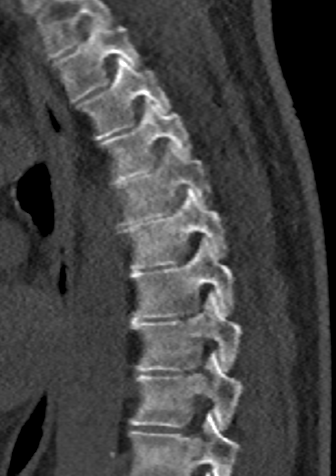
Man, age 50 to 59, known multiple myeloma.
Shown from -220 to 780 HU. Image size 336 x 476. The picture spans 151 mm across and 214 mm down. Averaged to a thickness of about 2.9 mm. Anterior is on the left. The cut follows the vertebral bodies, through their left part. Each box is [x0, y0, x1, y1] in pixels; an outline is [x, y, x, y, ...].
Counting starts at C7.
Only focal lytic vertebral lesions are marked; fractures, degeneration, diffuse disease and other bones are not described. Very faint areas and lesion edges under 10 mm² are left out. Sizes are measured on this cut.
Sagittal CT reformat of the spine, conventional image; low-dose technique without contrast.
Levels shown: C7 to T10.
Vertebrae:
C7: [21, 0, 46, 12]; T1: [36, 0, 112, 56]; T2: [55, 21, 140, 101]; T3: [78, 59, 170, 138]; T4: [100, 102, 192, 181]; T5: [117, 145, 209, 222]; T6: [127, 189, 227, 269]; T7: [131, 239, 233, 318]; T8: [132, 292, 240, 370]; T9: [130, 354, 242, 428]; T10: [130, 414, 237, 475]
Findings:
Focal osteolytic lesion, 13 by 8 mm, at [50, 2, 77, 19]. 8 by 6 mm focal osteolytic lesion, at [78, 75, 95, 89]. Focal osteolytic lesion, 8 by 5 mm, at [212, 444, 229, 455].
In all, three focal osteolytic lesions on this image. Largest: 13 by 8 mm.